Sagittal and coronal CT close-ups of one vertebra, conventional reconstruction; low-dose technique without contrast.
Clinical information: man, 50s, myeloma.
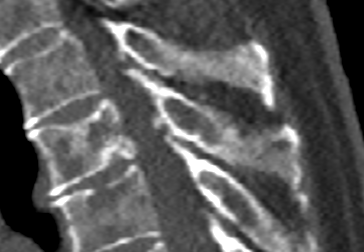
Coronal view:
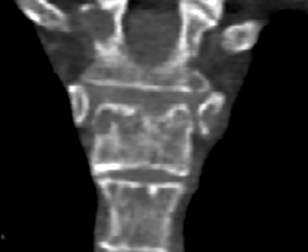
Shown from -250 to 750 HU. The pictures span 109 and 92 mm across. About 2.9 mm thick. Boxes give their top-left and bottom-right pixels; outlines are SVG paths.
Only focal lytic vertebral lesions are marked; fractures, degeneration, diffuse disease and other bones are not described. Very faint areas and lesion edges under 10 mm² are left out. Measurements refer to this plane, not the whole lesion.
Region: thoracic spine.
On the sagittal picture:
[{"label": "lytic lesion", "size": "12 mm", "location": "outline M20 4L29 6V18L12 38H6L5 34L11 29L14 21V8Z"},
{"label": "lytic lesion", "size": "4 mm", "location": "x1=63 y1=43 x2=75 y2=54"},
{"label": "lytic lesion", "size": "13 mm", "location": "seen as 2 separate areas, of which the first was measured, outline M63 136L70 137L69 152L65 157L79 159L82 162L81 170L72 178L64 176L53 147Z and x1=87 y1=122 x2=110 y2=152"},
{"label": "lytic lesion", "size": "14 mm", "location": "outline M122 181L130 183L109 205L101 208L90 206L89 199L97 190L113 189Z"},
{"label": "lytic lesion", "size": "8 mm", "location": "x1=102 y1=225 x2=130 y2=242"}]
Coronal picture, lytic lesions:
[{"label": "lytic lesion", "size": "10 mm", "location": "x1=83 y1=7 x2=114 y2=41"},
{"label": "lytic lesion", "size": "4 mm", "location": "x1=189 y1=80 x2=201 y2=91"},
{"label": "lytic lesion", "size": "15 mm", "location": "seen as 2 separate areas, of which the first was measured, x1=95 y1=110 x2=142 y2=139 and x1=160 y1=128 x2=185 y2=157"},
{"label": "lytic lesion", "size": "6 mm", "location": "x1=128 y1=188 x2=146 y2=204"}]
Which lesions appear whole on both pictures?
The lesion at x1=63 y1=43 x2=75 y2=54 (sagittal) is the one at x1=83 y1=7 x2=114 y2=41 (coronal): 4 mm front to back, 9 mm side to side, 10 mm tall.
The lesion at x1=89 y1=181 x2=130 y2=208 (sagittal) is the one at x1=128 y1=188 x2=146 y2=204 (coronal): 12 mm front to back, 6 mm side to side, 8 mm tall.